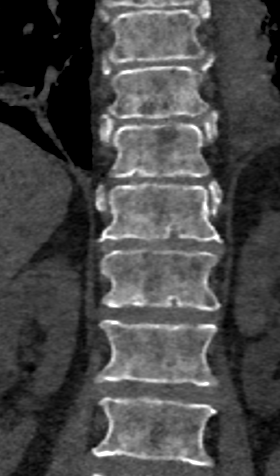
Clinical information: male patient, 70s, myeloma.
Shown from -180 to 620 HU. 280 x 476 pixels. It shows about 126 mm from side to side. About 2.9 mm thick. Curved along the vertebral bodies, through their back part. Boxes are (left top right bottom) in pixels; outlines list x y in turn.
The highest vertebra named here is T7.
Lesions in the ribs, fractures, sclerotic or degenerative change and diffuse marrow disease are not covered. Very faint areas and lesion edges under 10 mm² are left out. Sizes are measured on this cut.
Coronal CT reformat of the spine, conventional image; low-dose technique without contrast.
Levels shown: T7 to L2.
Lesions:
| Finding | Size | Location |
|---|---|---|
| focal lytic lesion | 6 x 5 mm | (187 42 197 53) |
| focal lytic lesion | 7 x 5 mm | (140 103 155 113) |
| focal lytic lesion | 10 x 7 mm | (157 129 177 145) |